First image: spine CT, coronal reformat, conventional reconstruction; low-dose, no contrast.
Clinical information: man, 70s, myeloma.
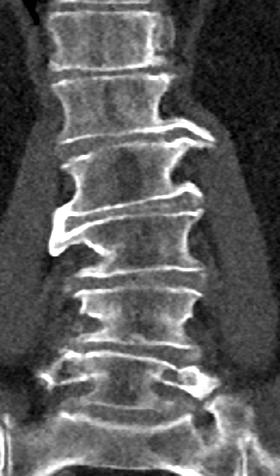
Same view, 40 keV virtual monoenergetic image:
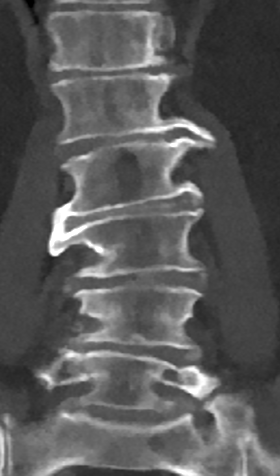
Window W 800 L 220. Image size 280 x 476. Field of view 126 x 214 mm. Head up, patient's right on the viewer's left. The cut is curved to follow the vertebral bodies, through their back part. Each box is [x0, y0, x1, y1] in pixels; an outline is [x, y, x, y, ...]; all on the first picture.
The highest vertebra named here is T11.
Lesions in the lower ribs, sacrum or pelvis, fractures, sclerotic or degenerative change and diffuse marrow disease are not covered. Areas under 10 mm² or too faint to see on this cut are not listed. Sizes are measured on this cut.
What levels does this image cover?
Vertebrae in view: T11 to L5.
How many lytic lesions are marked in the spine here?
Two lytic lesions.
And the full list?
8 mm lytic lesion, at [121, 152, 137, 164].
7 mm lytic lesion, at [165, 370, 177, 380].